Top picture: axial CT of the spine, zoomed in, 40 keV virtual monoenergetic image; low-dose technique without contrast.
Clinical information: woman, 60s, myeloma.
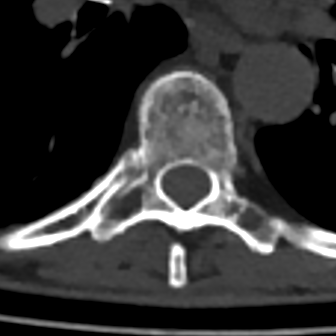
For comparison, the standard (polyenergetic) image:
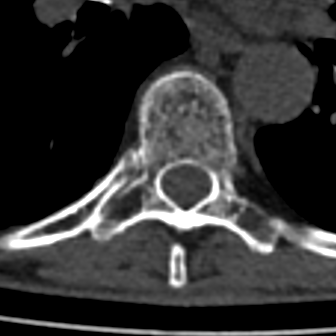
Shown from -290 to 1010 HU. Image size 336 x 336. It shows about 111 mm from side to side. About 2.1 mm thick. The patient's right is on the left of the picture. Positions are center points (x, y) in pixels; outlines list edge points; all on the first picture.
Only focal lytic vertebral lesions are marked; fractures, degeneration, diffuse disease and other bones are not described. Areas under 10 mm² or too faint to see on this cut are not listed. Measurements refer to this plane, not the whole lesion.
The slice lies in the thoracic spine.
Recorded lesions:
| Label | Size on this cut | Position |
|---|---|---|
| osteolytic lesion | 1.6 x 0.7 cm | outline (183, 89) (200, 96) (208, 105) (199, 108) (198, 102) (191, 100) (187, 103) (178, 103) (176, 111) (173, 112) (172, 105) (167, 103) (164, 111) (161, 112) (163, 96) (175, 95) |